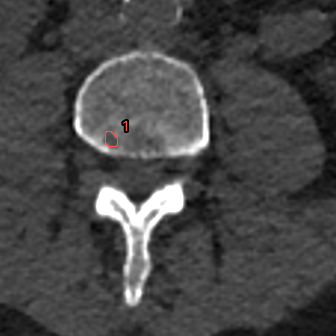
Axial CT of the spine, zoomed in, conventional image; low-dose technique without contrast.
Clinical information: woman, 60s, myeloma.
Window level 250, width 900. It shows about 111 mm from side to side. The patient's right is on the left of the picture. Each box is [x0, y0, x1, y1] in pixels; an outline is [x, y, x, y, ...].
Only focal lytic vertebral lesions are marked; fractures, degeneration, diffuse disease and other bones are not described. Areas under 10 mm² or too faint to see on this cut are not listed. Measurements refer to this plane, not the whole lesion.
The slice lies in the lumbar spine.
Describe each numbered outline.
1. 5 mm focal osteolytic lesion, at [106, 132, 116, 145].